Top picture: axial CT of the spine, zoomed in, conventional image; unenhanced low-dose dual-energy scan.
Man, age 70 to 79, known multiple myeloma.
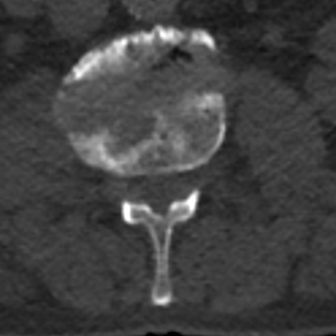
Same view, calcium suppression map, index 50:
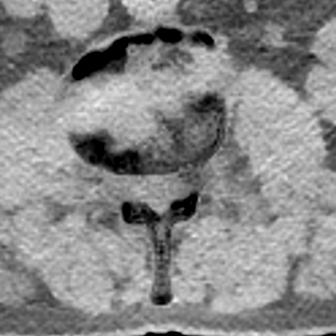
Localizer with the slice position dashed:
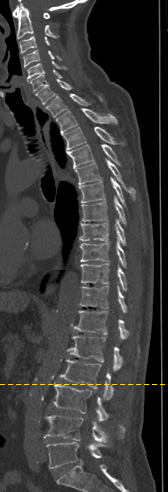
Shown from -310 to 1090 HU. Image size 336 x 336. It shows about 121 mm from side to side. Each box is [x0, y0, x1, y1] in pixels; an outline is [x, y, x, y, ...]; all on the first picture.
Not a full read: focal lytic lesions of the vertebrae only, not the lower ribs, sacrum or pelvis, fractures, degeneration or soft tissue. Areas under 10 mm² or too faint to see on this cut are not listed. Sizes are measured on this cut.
Levels in the slice: L2 and L3.
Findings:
No lytic lesion is recorded on this cut.